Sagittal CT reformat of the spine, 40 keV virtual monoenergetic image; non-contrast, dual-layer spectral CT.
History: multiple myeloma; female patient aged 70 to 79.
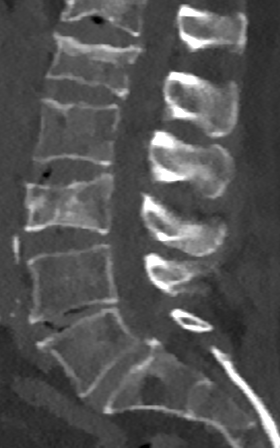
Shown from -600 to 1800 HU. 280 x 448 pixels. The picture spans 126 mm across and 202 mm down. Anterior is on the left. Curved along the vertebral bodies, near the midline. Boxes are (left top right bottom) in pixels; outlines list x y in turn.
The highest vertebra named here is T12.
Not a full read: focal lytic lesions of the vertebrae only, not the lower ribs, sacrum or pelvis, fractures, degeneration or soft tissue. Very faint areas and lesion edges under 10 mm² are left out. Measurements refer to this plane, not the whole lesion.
Levels shown: T12 to L5.
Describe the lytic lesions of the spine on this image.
5 x 2 mm focal osteolytic lesion, at (190 101 195 110). 6 x 3 mm focal osteolytic lesion, at (58 116 65 127). Focal osteolytic lesion, 16 x 9 mm, outline (99 110 114 110 115 112 115 117 110 126 112 139 95 140 97 137 95 135 95 129 97 127 97 121 95 119 97 116 95 113). Focal osteolytic lesion, 13 x 9 mm, seen as 2 separate areas, of which the first was measured, outline (101 277 104 277 106 281 108 295 102 297 94 296 89 300 85 292 85 281 89 285 96 287 97 281 100 280) and (91 253 104 274). 6 x 4 mm focal osteolytic lesion, at (53 342 65 352). 14 x 7 mm focal osteolytic lesion, at (105 313 122 343).
In all, six focal osteolytic lesions on this image. The largest measures 16 x 9 mm.